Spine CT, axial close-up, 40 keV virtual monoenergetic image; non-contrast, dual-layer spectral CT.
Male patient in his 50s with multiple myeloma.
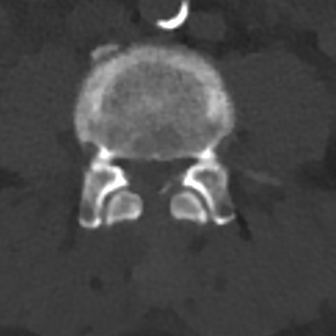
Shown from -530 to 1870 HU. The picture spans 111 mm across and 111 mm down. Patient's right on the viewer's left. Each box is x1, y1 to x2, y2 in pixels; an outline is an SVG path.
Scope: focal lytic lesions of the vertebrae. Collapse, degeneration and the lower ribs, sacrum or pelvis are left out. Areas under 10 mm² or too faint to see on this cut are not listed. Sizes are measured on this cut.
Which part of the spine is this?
Region: lumbar spine.
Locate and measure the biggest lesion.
No focal lytic lesion is marked on this image.